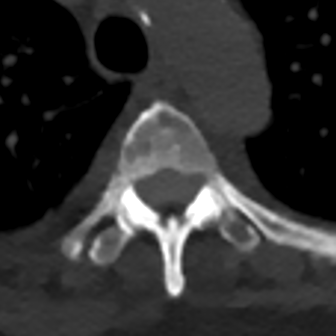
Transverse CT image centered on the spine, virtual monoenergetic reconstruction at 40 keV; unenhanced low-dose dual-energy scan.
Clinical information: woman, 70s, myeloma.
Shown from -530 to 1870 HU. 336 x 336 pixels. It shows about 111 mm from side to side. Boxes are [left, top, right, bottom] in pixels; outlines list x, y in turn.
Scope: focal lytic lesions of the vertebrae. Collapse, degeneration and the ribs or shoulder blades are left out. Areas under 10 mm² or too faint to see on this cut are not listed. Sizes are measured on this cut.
Thoracic spine.
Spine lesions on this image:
- 11 x 5 mm focal lytic lesion, outline [161, 112, 166, 112, 171, 117, 178, 118, 187, 124, 188, 130, 182, 132, 178, 126, 161, 126, 159, 124].